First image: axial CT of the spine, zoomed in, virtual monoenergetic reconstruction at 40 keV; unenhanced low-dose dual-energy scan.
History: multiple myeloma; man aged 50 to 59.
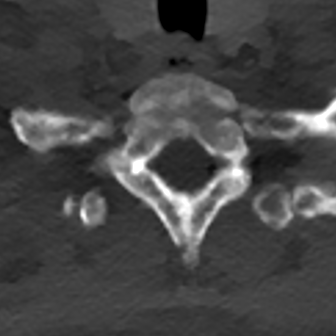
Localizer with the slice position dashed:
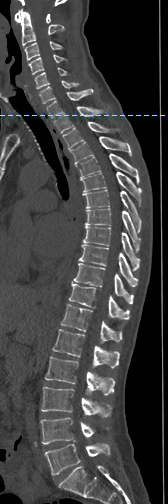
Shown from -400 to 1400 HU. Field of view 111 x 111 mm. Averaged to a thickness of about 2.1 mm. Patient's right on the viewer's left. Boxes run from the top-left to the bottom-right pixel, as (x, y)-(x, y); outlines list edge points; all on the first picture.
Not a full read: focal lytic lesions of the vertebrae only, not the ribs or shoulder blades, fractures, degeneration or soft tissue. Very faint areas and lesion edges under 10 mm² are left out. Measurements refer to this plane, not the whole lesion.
The slice cuts parts of C7, T1 and T2.
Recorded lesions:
[{"label": "focal lytic lesion", "size": "1.0 x 0.6 cm", "location": "(198, 123)-(225, 144)"}]